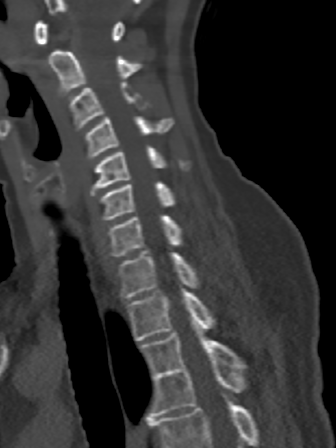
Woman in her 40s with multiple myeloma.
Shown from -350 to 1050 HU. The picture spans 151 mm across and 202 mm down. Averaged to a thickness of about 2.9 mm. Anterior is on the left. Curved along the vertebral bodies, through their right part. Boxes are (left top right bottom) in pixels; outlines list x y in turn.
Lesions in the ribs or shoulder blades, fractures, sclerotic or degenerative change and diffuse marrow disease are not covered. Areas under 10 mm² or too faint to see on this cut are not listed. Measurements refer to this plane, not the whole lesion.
Sagittal reconstruction of a spine CT, conventional reconstruction; unenhanced low-dose dual-energy scan.
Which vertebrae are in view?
Levels shown: C1 to T5.
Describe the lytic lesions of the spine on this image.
- 6 mm osteolytic lesion, at (56 60 67 69).
- 5 mm osteolytic lesion, at (175 379 182 389).
- 4 mm osteolytic lesion, at (192 418 200 426).